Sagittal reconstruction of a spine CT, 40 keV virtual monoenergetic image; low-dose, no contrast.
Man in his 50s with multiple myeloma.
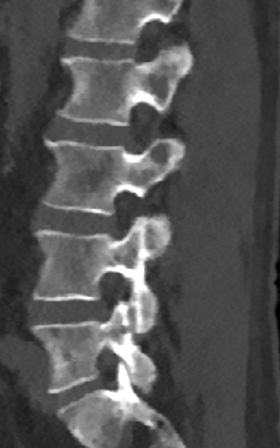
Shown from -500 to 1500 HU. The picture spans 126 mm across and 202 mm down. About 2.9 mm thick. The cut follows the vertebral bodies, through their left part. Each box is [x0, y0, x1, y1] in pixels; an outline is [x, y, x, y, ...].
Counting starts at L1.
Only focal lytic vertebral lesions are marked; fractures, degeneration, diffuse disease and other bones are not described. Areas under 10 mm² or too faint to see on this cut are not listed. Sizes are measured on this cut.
Levels shown: L1 to L5.
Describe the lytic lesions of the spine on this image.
Focal lytic lesion, 20 mm, outline [106, 156, 108, 156, 110, 160, 106, 162, 104, 166, 110, 174, 102, 178, 95, 190, 91, 192, 80, 190, 77, 185, 76, 177, 79, 174, 84, 174, 87, 170, 94, 168, 99, 170, 101, 168, 99, 164].
Total: one focal lytic lesion.